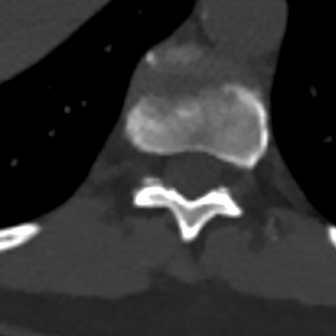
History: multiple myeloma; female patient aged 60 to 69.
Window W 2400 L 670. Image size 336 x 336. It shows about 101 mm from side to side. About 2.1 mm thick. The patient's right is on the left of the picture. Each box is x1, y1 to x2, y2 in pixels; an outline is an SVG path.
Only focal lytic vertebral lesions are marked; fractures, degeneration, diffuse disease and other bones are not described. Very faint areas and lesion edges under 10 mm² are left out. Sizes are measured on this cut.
Axial CT of the spine, zoomed in, virtual monoenergetic reconstruction at 40 keV; low-dose, no contrast.
Region: thoracic spine.
The vertebra's cross-section is at x1=127 y1=90 x2=269 y2=239.
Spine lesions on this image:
No lytic lesion is recorded on this cut.